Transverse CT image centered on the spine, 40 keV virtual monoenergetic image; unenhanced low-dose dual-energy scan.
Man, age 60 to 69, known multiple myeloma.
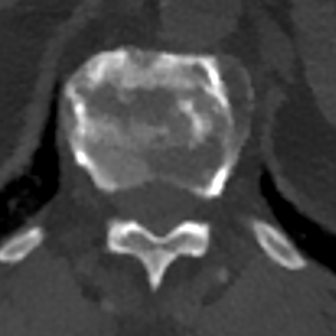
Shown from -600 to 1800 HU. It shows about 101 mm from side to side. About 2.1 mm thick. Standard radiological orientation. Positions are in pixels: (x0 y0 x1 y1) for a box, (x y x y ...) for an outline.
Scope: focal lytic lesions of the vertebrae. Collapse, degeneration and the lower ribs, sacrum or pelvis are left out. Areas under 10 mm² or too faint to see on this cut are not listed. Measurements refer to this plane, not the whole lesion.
Region: thoracic and lumbar spine.
Levels in the slice: T12 and L1.
The vertebra's cross-section is at (68 59 247 287).
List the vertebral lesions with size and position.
Focal lytic lesion, 1.8 x 1.2 cm, at (166 136 220 179).